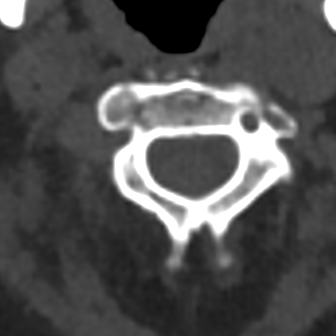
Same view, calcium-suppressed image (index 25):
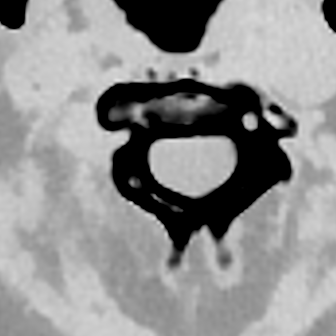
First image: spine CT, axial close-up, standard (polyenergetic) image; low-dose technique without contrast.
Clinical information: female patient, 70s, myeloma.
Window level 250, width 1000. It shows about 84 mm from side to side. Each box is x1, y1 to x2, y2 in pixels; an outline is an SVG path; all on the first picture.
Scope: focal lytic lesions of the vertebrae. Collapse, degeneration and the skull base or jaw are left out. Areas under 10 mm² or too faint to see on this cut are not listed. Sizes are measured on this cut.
This is C2.
The vertebra's cross-section is at x1=99 y1=79 x2=297 y2=268.
Recorded lesions:
No lytic lesion was outlined on this cut.